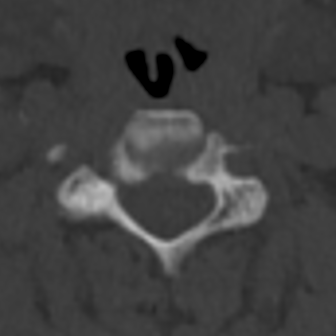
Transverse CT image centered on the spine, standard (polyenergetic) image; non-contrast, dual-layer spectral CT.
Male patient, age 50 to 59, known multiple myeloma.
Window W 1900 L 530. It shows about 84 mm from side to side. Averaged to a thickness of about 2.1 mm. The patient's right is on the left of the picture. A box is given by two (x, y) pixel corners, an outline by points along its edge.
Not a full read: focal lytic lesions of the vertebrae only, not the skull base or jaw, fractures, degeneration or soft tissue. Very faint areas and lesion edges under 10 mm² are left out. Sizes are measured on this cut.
Region: cervical spine.
Vertebra: (59, 134)-(268, 265).
Findings:
No lytic lesion is recorded on this cut.